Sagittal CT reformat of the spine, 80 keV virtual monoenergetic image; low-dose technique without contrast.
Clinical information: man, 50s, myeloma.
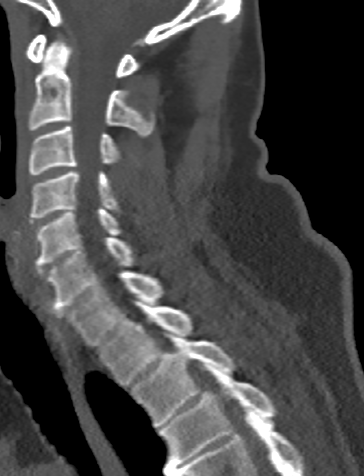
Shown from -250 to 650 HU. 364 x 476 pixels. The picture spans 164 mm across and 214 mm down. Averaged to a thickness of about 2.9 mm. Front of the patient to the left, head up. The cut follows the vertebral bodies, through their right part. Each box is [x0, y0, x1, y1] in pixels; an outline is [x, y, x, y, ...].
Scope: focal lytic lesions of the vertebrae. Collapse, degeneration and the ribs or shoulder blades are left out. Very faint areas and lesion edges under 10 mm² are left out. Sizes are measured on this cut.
The image shows C1 to T4.
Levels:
C1: [27, 35, 139, 76]; C2: [29, 42, 154, 135]; C3: [29, 127, 115, 174]; C4: [31, 171, 117, 216]; C5: [37, 209, 119, 266]; C6: [46, 238, 132, 310]; C7: [68, 271, 160, 346]; T1: [100, 303, 191, 384]; T2: [131, 337, 232, 426]; T3: [159, 367, 274, 470]; T4: [167, 411, 304, 475]
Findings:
- Osteolytic lesion, partly visible, at [222, 463, 235, 475].